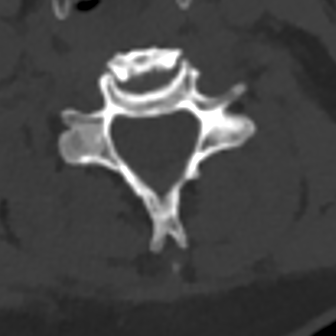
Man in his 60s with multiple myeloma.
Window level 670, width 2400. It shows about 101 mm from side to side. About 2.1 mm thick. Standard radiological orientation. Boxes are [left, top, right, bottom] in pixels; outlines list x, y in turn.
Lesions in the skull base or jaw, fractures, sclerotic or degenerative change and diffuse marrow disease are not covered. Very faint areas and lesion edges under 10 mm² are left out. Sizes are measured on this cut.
Transverse CT image centered on the spine, monoenergetic 40 keV image; low-dose, no contrast.
Region: cervical spine.
Levels in the slice: C5 and C6.
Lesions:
No lytic lesion was outlined on this cut.